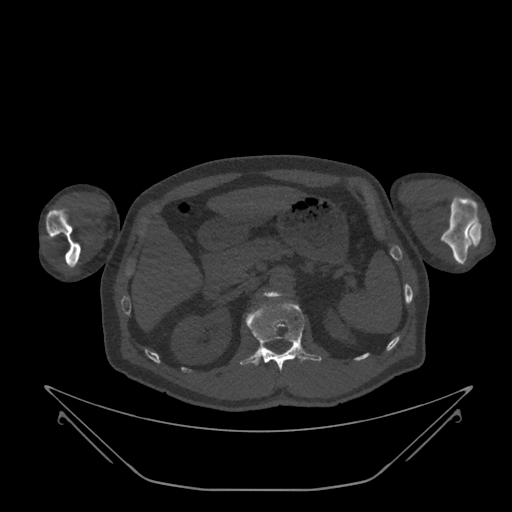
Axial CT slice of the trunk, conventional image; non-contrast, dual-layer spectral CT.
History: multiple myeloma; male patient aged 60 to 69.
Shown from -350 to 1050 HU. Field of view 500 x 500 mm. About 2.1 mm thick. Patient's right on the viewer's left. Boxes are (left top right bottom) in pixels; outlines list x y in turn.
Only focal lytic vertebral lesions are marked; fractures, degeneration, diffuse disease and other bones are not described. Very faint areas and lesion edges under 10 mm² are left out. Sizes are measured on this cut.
Region: lumbar spine.
The vertebra's cross-section is at (240 292 321 369).
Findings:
Osteolytic lesion, 13 x 10 mm, at (276 327 287 336).
Total: one osteolytic lesion.